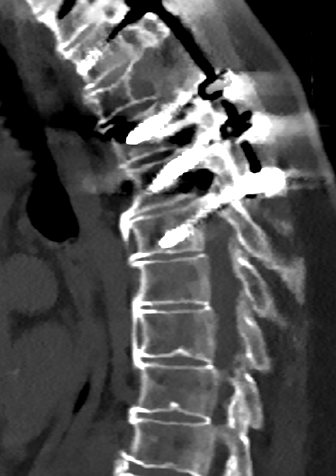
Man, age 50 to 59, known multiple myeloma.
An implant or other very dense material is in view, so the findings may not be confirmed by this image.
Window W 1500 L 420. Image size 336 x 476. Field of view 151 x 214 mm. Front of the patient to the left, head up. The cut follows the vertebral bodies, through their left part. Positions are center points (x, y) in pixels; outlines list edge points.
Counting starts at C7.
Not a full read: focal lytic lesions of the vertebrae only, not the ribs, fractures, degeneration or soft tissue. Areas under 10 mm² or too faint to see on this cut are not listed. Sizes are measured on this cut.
Spine CT, sagittal reformat, monoenergetic 40 keV image; non-contrast, dual-layer spectral CT.
Vertebrae in view: C7 to T10.
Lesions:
- 1.4 x 1.0 cm focal osteolytic lesion, in 2 parts (size of the first), center (141, 83) and center (113, 101).
- 0.8 x 0.5 cm focal osteolytic lesion, at center (156, 289).